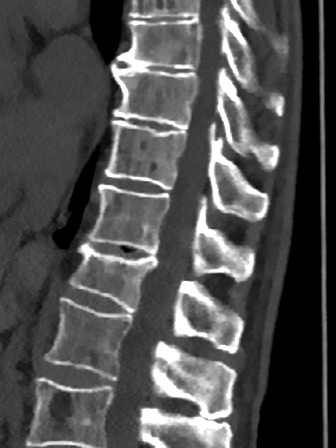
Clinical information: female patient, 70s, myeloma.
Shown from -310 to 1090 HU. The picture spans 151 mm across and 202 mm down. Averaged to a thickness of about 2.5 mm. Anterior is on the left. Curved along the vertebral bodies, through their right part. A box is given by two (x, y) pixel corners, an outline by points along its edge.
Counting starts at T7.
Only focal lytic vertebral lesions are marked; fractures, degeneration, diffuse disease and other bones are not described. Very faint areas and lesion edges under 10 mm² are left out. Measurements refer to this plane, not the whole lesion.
Sagittal CT reformat of the spine, monoenergetic 40 keV image; low-dose technique without contrast.
The image shows T7 to L2.
Vertebrae:
T7: (131, 0)-(254, 22); T8: (113, 9)-(282, 114); T9: (113, 68)-(278, 166); T10: (105, 121)-(267, 218); T11: (89, 185)-(253, 280); T12: (70, 244)-(242, 352); L1: (47, 299)-(236, 417); L2: (26, 379)-(231, 447)
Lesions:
[{"label": "lytic lesion", "size": "partly shown", "location": "in 3 parts, (166, 0)-(174, 7), (156, 0)-(163, 8) and (138, 0)-(143, 10)"},
{"label": "lytic lesion", "size": "20 x 6 mm", "location": "(118, 129)-(131, 172)"},
{"label": "lytic lesion", "size": "18 x 11 mm", "location": "(48, 391)-(72, 431)"},
{"label": "lytic lesion", "size": "partly shown", "location": "(168, 432)-(187, 447)"}]